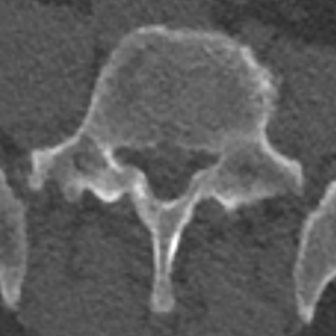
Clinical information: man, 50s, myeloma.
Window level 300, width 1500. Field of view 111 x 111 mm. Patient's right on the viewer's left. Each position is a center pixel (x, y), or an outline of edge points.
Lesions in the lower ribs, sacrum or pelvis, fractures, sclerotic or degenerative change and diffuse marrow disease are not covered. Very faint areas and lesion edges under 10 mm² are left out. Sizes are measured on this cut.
Axial CT of the spine, zoomed in, conventional image; non-contrast, dual-layer spectral CT.
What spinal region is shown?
Lumbar spine.
This is L5.
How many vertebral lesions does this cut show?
No focal lytic lesion is marked on this image.